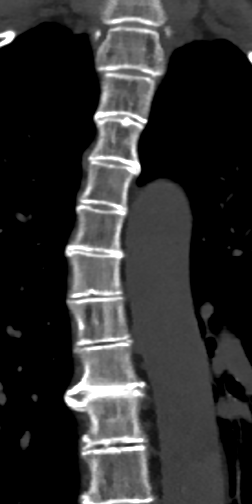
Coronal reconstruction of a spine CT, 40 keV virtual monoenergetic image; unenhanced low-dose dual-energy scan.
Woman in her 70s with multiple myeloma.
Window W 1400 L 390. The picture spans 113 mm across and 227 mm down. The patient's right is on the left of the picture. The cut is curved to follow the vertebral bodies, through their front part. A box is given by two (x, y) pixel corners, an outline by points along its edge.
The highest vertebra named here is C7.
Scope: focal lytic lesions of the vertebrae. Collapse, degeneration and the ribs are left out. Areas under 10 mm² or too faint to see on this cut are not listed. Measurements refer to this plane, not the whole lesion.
The image shows C7 to T10.
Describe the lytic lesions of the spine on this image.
14 mm osteolytic lesion, at (144, 36)-(156, 67). Osteolytic lesion, 17 mm, at (114, 80)-(138, 110). Osteolytic lesion, 8 mm, at (116, 127)-(127, 141). Osteolytic lesion, 15 mm, outline (99, 168) (105, 169) (109, 174) (107, 177) (107, 186) (110, 188) (111, 193) (108, 194) (104, 190) (100, 192) (98, 196) (100, 198) (91, 198) (89, 196) (96, 186) (95, 182). Osteolytic lesion, 14 mm, in 2 parts (size of the first), (84, 305)-(92, 335) and (97, 310)-(101, 323). 13 mm osteolytic lesion, in 2 parts (size of the first), (103, 460)-(114, 487) and (100, 488)-(107, 498).
Total: six osteolytic lesions. The largest measures 17 mm.